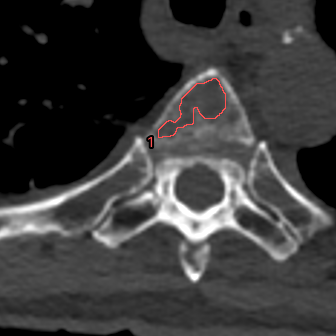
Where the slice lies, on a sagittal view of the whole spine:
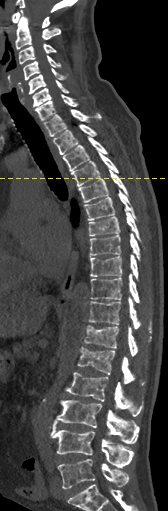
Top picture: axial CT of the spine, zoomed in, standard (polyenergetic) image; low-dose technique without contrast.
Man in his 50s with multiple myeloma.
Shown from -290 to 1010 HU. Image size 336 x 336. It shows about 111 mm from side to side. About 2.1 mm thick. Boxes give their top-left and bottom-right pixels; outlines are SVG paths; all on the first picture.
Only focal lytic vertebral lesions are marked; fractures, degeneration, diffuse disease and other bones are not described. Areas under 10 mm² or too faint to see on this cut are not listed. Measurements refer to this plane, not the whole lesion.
The slice cuts parts of T4 and T5.
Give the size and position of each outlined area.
1. Focal lytic lesion, 26 x 12 mm, outline M213 79L218 82L224 94V107L221 111L214 117H205L198 107L194 106L191 123L177 126L172 134L159 136V130L167 122L175 123L181 117L182 99L197 84H204Z; mean about 60 HU.